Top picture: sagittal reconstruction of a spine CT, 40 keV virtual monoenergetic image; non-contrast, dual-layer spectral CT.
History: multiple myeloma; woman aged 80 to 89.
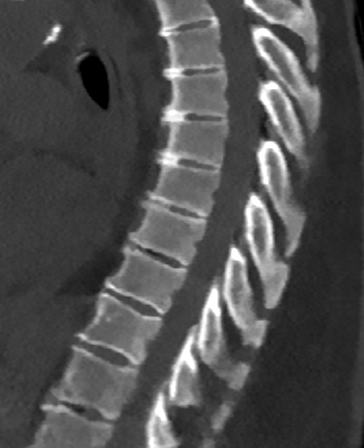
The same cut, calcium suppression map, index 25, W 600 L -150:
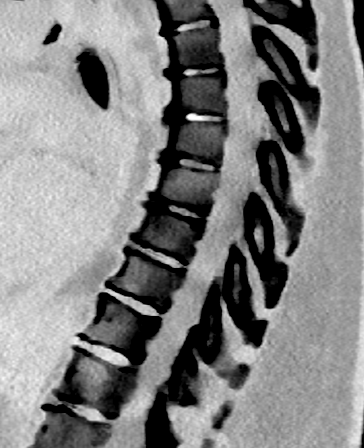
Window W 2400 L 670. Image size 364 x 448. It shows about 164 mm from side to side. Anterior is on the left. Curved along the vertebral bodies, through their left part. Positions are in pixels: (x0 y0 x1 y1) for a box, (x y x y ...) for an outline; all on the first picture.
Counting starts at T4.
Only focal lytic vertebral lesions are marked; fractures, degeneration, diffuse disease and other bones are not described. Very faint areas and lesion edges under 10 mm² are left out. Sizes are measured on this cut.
Levels shown: T4 to L1.
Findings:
No focal lytic lesion is marked on this image.